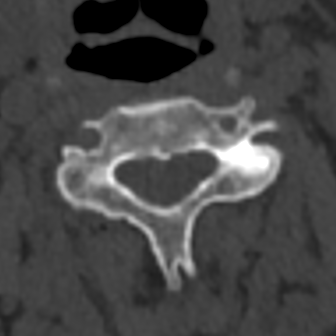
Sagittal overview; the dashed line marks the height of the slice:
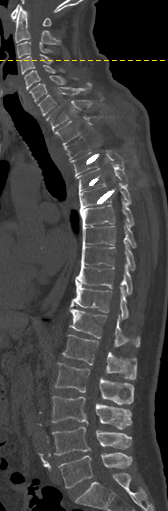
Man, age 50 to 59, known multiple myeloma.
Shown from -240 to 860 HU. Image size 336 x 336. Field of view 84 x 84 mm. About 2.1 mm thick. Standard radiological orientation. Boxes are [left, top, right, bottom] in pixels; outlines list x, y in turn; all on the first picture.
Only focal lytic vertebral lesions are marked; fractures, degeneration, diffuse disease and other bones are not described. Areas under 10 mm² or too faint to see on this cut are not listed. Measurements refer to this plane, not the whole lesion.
Top picture: transverse CT image centered on the spine, conventional image; low-dose, no contrast.
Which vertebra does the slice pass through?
The slice passes through C4.
The vertebra's cross-section is at [54, 96, 282, 289].
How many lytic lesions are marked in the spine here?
No focal lytic lesion is marked on this image.